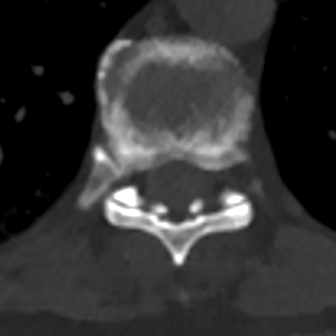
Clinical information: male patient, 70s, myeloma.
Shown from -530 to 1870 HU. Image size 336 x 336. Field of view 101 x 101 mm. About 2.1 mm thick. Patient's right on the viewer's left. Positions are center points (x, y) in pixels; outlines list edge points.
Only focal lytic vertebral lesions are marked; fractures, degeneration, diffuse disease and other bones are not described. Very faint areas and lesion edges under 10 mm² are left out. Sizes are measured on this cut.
Spine CT, axial close-up, monoenergetic 40 keV image; low-dose technique without contrast.
The slice lies in the thoracic spine.
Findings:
No lytic lesion is recorded on this cut.